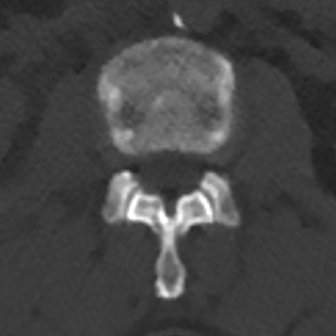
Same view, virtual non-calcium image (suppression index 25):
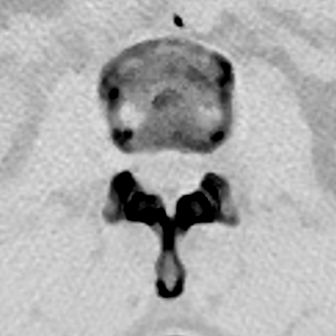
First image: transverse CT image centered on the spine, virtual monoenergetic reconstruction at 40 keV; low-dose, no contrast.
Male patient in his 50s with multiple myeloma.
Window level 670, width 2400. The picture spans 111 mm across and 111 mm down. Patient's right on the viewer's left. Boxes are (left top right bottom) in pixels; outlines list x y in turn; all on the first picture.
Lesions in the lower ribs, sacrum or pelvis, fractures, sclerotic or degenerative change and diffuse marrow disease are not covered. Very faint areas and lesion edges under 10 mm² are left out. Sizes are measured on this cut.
Region: lumbar spine.
The slice cuts parts of L2 and L3.
Recorded lesions:
No lytic lesion is recorded on this cut.